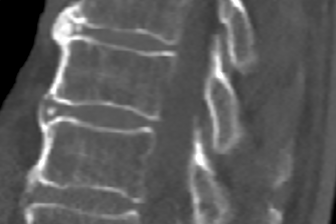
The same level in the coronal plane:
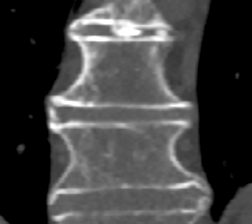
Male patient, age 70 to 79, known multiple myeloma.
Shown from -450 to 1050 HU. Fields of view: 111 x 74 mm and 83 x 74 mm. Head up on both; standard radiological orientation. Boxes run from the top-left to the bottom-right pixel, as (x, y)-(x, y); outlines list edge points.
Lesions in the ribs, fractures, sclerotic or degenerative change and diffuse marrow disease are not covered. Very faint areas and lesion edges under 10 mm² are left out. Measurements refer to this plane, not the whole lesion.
Two enlarged CT reformats of a vertebra, sagittal then coronal, conventional reconstruction; non-contrast, dual-layer spectral CT.
The pictures show the thoracic spine.
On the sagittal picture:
Osteolytic lesion, 10 x 8 mm, seen as 2 separate areas, of which the first was measured, (73, 42)-(98, 67) and (68, 77)-(87, 91).
Osteolytic lesion, partly visible, at (36, 214)-(58, 223).
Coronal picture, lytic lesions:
Osteolytic lesion, 20 x 14 mm, at (96, 45)-(141, 96).